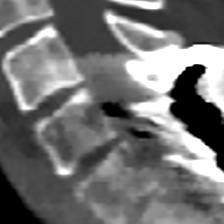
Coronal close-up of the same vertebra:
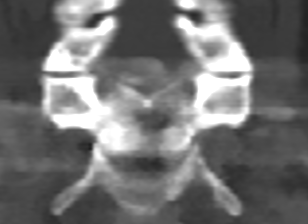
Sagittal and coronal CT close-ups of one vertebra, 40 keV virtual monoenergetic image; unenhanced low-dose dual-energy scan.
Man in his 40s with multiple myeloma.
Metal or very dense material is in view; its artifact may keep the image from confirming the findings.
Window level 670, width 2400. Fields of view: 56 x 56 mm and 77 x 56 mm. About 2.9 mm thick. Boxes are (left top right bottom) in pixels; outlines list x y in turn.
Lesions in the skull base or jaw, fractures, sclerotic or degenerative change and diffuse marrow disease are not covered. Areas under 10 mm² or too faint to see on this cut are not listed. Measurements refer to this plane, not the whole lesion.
The pictures show the cervical spine.
The pictures are centered on C5. Neighbors in view: C3, C4, C6 and C7.
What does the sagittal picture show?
- 7 by 4 mm focal osteolytic lesion, outline (89 108 99 114 102 132 85 125 85 111).
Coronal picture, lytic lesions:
8 by 5 mm focal osteolytic lesion, outline (151 113 168 116 169 125 157 132 146 130 139 115).
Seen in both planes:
The lesion at (84 108 103 132) (sagittal) is the one at (139 113 170 132) (coronal): 5 mm front to back, 8 mm side to side, 6 mm tall.